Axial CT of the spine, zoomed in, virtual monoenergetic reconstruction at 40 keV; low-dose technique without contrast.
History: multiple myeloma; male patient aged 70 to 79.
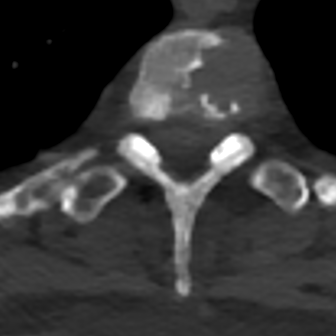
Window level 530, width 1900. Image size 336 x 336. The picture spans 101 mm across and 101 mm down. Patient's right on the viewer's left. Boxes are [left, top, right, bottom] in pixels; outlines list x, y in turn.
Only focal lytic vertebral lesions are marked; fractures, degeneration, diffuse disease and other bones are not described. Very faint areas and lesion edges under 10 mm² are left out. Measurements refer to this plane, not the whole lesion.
Region: thoracic spine.
The slice cuts parts of T2 and T3.
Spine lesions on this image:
19 mm osteolytic lesion, outline [206, 49, 226, 50, 226, 68, 233, 84, 229, 92, 229, 108, 226, 110, 218, 109, 217, 103, 211, 101, 211, 96, 206, 91, 196, 96, 192, 96, 188, 91, 192, 72, 204, 66].
Summary: one osteolytic lesion.